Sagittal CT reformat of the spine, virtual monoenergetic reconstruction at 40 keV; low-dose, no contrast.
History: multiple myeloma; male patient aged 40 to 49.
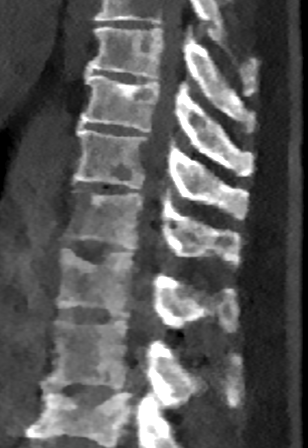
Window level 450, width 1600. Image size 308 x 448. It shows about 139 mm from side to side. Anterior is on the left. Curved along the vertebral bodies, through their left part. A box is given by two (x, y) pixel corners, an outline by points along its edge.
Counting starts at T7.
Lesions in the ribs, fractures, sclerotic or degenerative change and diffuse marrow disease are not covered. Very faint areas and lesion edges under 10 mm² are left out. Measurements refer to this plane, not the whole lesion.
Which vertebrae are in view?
The image shows T7 to L2.
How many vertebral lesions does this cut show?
Seven osteolytic lesions.
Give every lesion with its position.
- Osteolytic lesion, partly visible, at (128, 0)-(161, 17).
- Osteolytic lesion, 0.5 x 0.3 cm, at (141, 41)-(148, 51).
- Osteolytic lesion, 0.8 x 0.5 cm, at (134, 89)-(150, 99).
- Osteolytic lesion, 0.9 x 0.7 cm, at (111, 164)-(131, 179).
- Osteolytic lesion, 1.2 x 0.4 cm, at (135, 142)-(148, 166).
- Osteolytic lesion, 1.1 x 0.9 cm, at (71, 193)-(91, 212).
- Osteolytic lesion, 0.6 x 0.4 cm, at (72, 223)-(81, 234).